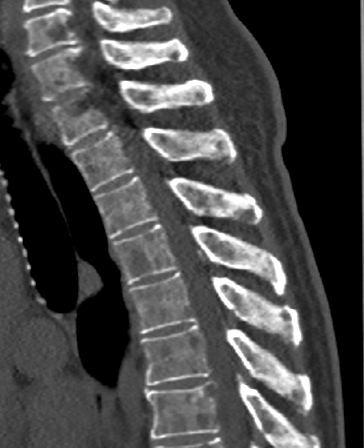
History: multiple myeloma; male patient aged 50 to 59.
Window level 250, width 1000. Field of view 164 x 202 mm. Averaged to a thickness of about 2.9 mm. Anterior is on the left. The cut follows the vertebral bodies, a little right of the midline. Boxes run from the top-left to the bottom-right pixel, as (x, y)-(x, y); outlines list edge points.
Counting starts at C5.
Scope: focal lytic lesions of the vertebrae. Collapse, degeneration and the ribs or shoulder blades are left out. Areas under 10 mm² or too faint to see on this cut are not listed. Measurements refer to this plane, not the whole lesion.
Sagittal CT reformat of the spine, conventional image; low-dose, no contrast.
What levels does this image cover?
Levels shown: C5 to T8.
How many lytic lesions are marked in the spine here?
Eleven focal osteolytic lesions.
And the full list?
8 x 8 mm focal osteolytic lesion, at (48, 24)-(65, 40).
6 x 4 mm focal osteolytic lesion, at (71, 57)-(81, 70).
12 x 6 mm focal osteolytic lesion, at (76, 93)-(92, 115).
4 x 3 mm focal osteolytic lesion, at (86, 165)-(94, 172).
13 x 9 mm focal osteolytic lesion, at (130, 249)-(149, 276).
5 x 4 mm focal osteolytic lesion, at (161, 346)-(170, 356).
8 x 5 mm focal osteolytic lesion, at (186, 333)-(198, 348).
6 x 3 mm focal osteolytic lesion, at (158, 398)-(165, 409).
7 x 5 mm focal osteolytic lesion, at (175, 417)-(185, 431).
8 x 5 mm focal osteolytic lesion, at (197, 414)-(208, 428).
6 x 5 mm focal osteolytic lesion, at (205, 386)-(215, 396).